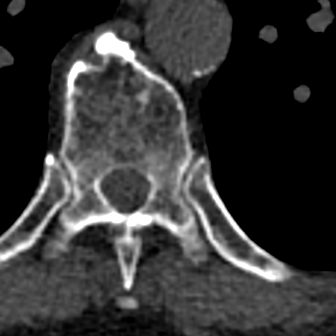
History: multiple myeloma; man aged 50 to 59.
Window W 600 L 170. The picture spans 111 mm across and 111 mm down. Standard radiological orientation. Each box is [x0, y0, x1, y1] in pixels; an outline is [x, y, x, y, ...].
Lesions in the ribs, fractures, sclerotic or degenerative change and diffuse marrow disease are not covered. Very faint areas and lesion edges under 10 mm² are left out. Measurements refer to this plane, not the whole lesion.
Transverse CT image centered on the spine, conventional reconstruction; low-dose technique without contrast.
The slice lies in the thoracic spine.
Vertebra: [50, 33, 205, 259].
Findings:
| Label | Size on this cut | Position |
|---|---|---|
| lytic lesion | 19 by 9 mm, about -20 HU inside | outline [112, 61, 127, 66, 132, 71, 131, 73, 122, 71, 111, 82, 113, 88, 95, 91, 77, 84, 77, 78, 80, 75, 103, 72] |
| lytic lesion | 12 by 8 mm, about 0 HU inside | outline [81, 113, 93, 122, 105, 123, 102, 132, 84, 147, 80, 147] |
| lytic lesion | 7 by 4 mm | [115, 149, 135, 162] |
| lytic lesion | 5 by 3 mm | [155, 101, 163, 115] |